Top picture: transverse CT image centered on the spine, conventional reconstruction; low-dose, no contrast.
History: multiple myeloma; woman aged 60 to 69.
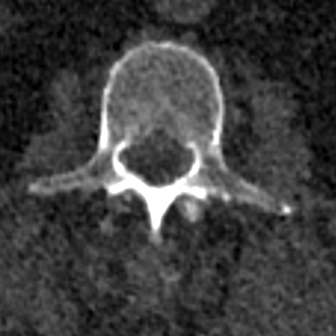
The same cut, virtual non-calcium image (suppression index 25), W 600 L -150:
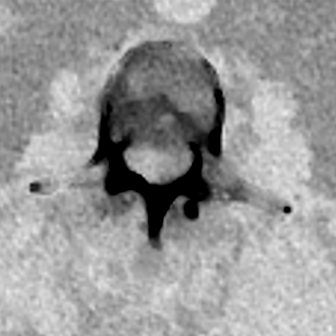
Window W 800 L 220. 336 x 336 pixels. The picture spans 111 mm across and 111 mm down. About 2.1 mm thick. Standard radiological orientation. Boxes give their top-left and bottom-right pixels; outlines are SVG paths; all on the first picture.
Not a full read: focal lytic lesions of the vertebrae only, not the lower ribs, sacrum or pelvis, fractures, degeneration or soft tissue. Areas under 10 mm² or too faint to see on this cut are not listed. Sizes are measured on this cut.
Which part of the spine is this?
The slice lies in the lumbar spine.
The vertebra's cross-section is at x1=30 y1=41 x2=292 y2=231.
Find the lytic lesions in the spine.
No lytic lesion was outlined on this cut.